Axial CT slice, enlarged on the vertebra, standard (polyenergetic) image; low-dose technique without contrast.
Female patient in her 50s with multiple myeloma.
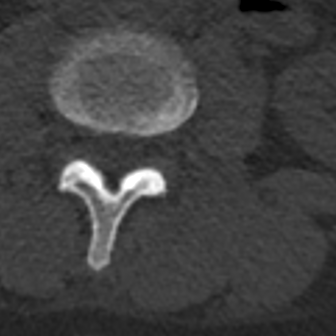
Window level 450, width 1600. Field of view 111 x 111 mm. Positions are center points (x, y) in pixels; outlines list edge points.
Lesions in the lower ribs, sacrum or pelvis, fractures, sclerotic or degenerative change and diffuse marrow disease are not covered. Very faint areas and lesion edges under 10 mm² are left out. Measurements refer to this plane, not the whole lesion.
Lumbar spine.
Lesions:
No lytic lesion was outlined on this cut.